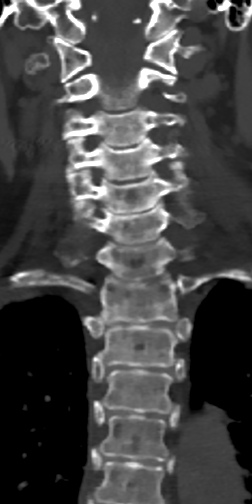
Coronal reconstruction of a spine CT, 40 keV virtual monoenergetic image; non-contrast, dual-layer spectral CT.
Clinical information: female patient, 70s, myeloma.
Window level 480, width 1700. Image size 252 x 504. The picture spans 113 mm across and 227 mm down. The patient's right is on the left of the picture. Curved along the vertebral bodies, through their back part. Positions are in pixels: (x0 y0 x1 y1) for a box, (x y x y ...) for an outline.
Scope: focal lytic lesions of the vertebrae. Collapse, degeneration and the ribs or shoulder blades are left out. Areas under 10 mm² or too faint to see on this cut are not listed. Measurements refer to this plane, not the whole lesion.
Levels shown: C1 to T5.
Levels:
C1: (25 31 200 81)
C2: (54 67 185 104)
C3: (64 109 183 144)
C4: (67 139 184 179)
C5: (66 164 189 212)
C6: (72 201 202 243)
C7: (58 239 192 279)
T1: (100 274 177 322)
T2: (100 326 176 366)
T3: (102 370 172 412)
T4: (100 416 168 460)
T5: (94 462 164 503)
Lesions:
[{"label": "lytic lesion", "size": "6 mm", "location": "(113 424 121 437)"}]